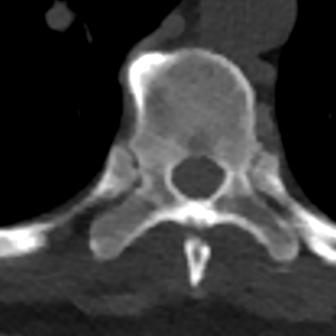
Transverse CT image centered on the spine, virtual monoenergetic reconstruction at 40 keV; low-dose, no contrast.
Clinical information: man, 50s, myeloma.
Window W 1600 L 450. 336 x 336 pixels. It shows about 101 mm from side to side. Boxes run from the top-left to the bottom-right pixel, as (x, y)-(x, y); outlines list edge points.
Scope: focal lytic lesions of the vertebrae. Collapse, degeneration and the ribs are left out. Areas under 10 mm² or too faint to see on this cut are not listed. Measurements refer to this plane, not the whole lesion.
Region: thoracic spine.
The vertebra's cross-section is at (90, 48)-(297, 259).
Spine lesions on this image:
[{"label": "focal lytic lesion", "size": "1.4 x 0.7 cm", "location": "outline (156, 88) (169, 107) (164, 111) (163, 120) (158, 118) (157, 133) (155, 124) (149, 121) (147, 103)"}]